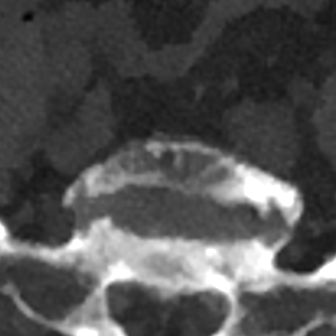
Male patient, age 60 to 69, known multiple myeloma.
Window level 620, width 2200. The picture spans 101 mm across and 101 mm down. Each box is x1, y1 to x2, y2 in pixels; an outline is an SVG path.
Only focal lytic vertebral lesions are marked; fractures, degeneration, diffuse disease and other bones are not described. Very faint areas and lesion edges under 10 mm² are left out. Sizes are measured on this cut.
Spine CT, axial close-up, 40 keV virtual monoenergetic image; low-dose technique without contrast.
Region: lumbar spine.
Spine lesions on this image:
8 x 4 mm osteolytic lesion, in 2 parts (size of the first), x1=177 y1=153 x2=192 y2=180 and x1=158 y1=151 x2=172 y2=169.
Summary: one osteolytic lesion.